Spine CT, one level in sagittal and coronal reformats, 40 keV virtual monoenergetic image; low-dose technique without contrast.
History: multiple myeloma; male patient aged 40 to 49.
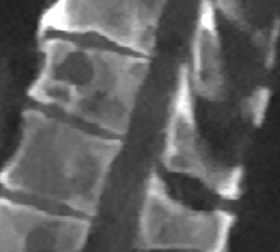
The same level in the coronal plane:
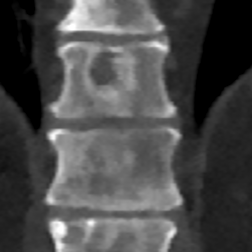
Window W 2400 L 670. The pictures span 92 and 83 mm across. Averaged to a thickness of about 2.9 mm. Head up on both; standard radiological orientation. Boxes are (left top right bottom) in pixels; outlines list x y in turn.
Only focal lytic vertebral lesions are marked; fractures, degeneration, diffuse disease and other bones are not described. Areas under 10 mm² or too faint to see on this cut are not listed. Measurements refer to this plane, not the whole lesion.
The pictures show the thoracic and lumbar spine.
The pictures are centered on T11. Neighbors in view: T9, T10, T12 and L1.
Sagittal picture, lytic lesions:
6 by 3 mm focal osteolytic lesion, at (47 88 66 97). Focal osteolytic lesion, 13 by 11 mm, at (55 52 93 84). Focal osteolytic lesion, 11 by 6 mm, at (79 160 96 191). Partly visible focal osteolytic lesion, at (26 227 54 251).
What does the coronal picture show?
12 by 7 mm focal osteolytic lesion, at (91 52 113 84). Focal osteolytic lesion, 5 by 3 mm, at (91 173 102 187).
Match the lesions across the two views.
Sagittal (55 52 93 84) matches coronal (91 52 113 84); AP 13 mm, transverse 7 mm, craniocaudal 11 mm.
The lesion at (79 160 96 191) (sagittal) is the one at (91 173 102 187) (coronal): 6 mm front to back, 4 mm side to side, 10 mm tall.